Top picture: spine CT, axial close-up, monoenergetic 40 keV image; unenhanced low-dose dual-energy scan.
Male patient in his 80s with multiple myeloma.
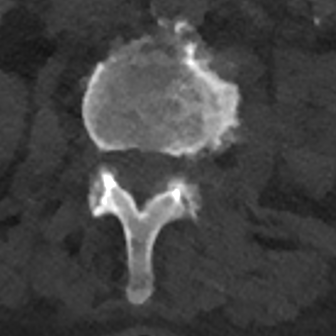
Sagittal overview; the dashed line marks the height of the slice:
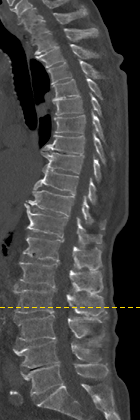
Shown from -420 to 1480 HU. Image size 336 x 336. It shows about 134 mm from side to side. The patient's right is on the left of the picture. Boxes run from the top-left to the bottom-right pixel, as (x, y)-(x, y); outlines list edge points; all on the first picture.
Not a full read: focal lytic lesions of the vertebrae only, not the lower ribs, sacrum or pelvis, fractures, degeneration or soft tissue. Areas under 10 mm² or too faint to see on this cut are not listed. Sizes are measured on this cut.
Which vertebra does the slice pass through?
Levels in the slice: L2 and L3.
Vertebra: (82, 38)-(240, 303).
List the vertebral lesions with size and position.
No lytic lesion was outlined on this cut.